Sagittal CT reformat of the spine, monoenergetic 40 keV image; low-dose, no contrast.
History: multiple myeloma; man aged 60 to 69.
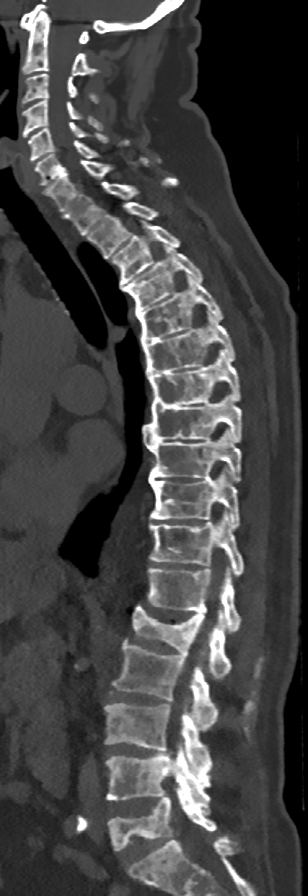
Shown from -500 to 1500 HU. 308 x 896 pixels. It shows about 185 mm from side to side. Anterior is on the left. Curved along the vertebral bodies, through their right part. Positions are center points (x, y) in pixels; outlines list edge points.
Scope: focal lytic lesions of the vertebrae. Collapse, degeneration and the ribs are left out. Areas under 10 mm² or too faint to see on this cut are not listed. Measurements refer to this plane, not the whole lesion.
Levels shown: C1 to L5.
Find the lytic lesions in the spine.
Focal lytic lesion, 0.7 x 0.5 cm, at center (37, 48). 0.6 x 0.4 cm focal lytic lesion, at center (82, 222). Focal lytic lesion, 0.4 x 0.3 cm, at center (108, 244). 0.9 x 0.4 cm focal lytic lesion, at center (134, 267). 0.6 x 0.3 cm focal lytic lesion, at center (156, 284). Focal lytic lesion, 1.6 x 1.1 cm, at center (157, 322). 1.7 x 1.2 cm focal lytic lesion, outline (157, 344) (160, 344) (167, 352) (173, 355) (175, 359) (175, 364) (173, 366) (171, 366) (170, 363) (166, 362) (166, 359) (168, 357) (167, 355) (165, 355) (161, 360) (160, 365) (162, 368) (159, 368) (157, 366) (157, 364) (152, 358) (152, 353) (155, 352) (155, 347). 1.7 x 1.4 cm focal lytic lesion, at center (171, 389). Focal lytic lesion, 2.8 x 1.5 cm, outline (166, 411) (200, 412) (201, 414) (196, 420) (188, 423) (187, 434) (183, 434) (183, 430) (178, 428) (172, 435) (162, 435) (161, 428) (158, 423) (158, 416) (160, 413) (164, 413). 1.5 x 1.2 cm focal lytic lesion, at center (171, 456). 1.2 x 0.3 cm focal lytic lesion, at center (162, 538). 0.8 x 0.5 cm focal lytic lesion, at center (179, 536). 1.7 x 0.8 cm focal lytic lesion, at center (139, 716). Focal lytic lesion, 2.3 x 1.3 cm, seen as 2 separate areas, of which the first was measured, center (126, 779) and center (143, 781). Focal lytic lesion, 0.7 x 0.5 cm, at center (126, 827).
In all, 15 focal lytic lesions on this image. The largest measures 2.8 x 1.5 cm.